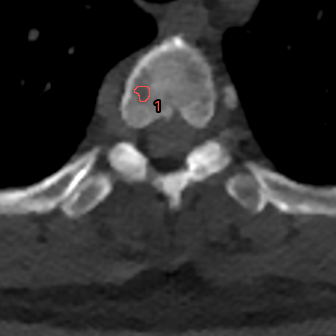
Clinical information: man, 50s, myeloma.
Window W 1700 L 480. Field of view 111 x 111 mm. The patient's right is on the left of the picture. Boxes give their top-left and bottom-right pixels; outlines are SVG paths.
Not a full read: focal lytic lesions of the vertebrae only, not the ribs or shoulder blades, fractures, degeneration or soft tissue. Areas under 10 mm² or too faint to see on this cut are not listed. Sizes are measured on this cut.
Spine CT, axial close-up, 40 keV virtual monoenergetic image; unenhanced low-dose dual-energy scan.
Region: thoracic spine.
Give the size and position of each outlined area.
1. Lytic lesion, 5 by 4 mm, at x1=135 y1=87 x2=148 y2=100.